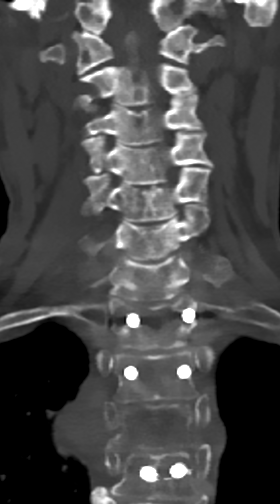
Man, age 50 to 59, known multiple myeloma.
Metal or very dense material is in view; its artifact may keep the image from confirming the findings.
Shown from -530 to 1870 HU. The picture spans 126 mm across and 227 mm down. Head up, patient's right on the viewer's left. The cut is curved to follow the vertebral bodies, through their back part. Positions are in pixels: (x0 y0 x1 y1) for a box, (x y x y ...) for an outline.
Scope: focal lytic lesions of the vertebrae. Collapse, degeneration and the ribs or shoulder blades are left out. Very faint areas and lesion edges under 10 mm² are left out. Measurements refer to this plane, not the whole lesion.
Coronal reconstruction of a spine CT, monoenergetic 40 keV image; low-dose technique without contrast.
Levels shown: C1 to T4.
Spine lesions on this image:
No focal lytic lesion is marked on this image.